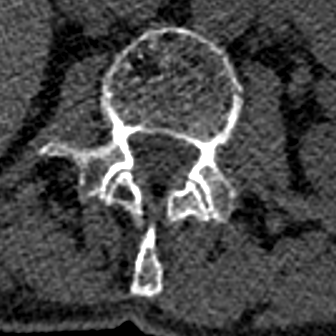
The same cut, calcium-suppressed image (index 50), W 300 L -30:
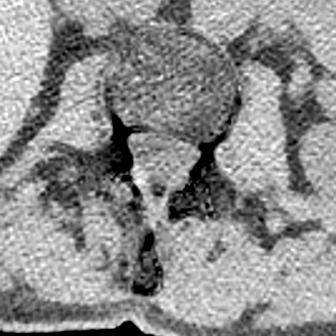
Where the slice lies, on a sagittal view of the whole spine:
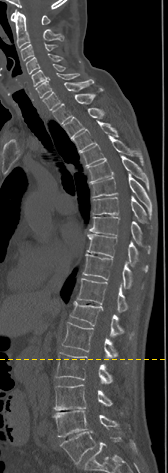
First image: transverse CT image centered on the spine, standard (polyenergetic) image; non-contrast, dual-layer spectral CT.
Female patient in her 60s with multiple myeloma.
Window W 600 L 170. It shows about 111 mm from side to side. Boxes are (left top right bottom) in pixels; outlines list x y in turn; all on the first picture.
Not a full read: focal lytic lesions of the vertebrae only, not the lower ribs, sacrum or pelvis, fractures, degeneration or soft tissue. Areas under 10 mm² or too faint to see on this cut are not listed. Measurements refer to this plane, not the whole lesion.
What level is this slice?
The slice cuts parts of L1 and L2.
L2 lies at (40 28 242 220).
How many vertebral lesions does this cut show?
One lytic lesion.
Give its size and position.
12 mm lytic lesion, in 2 parts (size of the first), (131 43 161 77) and (158 33 177 42).